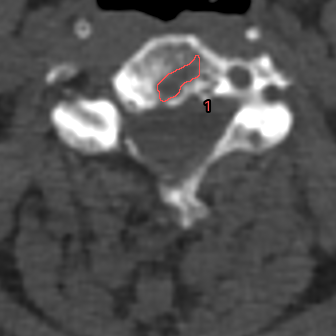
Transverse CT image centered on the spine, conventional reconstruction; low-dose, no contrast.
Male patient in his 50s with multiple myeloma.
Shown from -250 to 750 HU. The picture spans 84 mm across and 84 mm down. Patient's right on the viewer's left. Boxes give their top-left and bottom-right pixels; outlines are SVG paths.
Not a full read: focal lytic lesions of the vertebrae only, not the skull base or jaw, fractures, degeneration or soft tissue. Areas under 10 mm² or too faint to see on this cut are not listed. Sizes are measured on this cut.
Cervical spine.
Levels in the slice: C4 and C5.
The vertebra's cross-section is at x1=47 y1=34 x2=292 y2=225.
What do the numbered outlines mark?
1. Focal lytic lesion, 14 mm, outline M196 56L198 74L184 81L174 95L161 99L158 85L169 74L189 65Z.